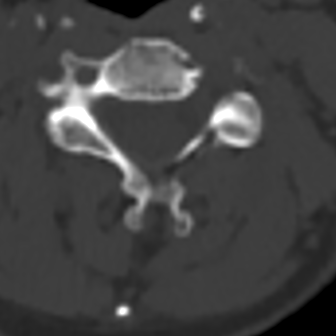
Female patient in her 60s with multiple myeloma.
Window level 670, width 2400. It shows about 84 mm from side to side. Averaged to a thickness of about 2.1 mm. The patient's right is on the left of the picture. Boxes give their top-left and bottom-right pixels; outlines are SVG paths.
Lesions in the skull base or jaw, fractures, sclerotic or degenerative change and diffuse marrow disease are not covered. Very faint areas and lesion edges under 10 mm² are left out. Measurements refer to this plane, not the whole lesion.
Transverse CT image centered on the spine, monoenergetic 40 keV image; low-dose technique without contrast.
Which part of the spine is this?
Region: cervical spine.
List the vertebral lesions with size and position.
No lytic lesion was outlined on this cut.